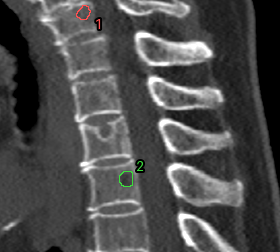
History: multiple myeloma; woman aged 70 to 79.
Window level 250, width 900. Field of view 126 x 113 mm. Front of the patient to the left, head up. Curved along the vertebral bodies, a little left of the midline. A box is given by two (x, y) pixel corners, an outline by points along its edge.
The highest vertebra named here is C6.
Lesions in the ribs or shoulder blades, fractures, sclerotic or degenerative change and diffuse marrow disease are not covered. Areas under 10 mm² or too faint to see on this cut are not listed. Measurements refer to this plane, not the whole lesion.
Sagittal CT reformat of the spine, virtual monoenergetic reconstruction at 80 keV; unenhanced low-dose dual-energy scan.
Levels shown: C6 to T5.
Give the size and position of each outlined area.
1. Focal osteolytic lesion, 6 x 4 mm, at (77, 6)-(89, 18).
2. Focal osteolytic lesion, 7 x 5 mm, at (120, 172)-(131, 185).